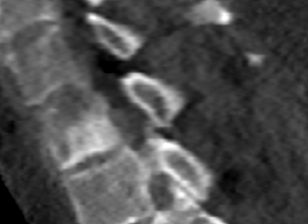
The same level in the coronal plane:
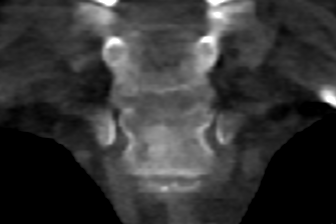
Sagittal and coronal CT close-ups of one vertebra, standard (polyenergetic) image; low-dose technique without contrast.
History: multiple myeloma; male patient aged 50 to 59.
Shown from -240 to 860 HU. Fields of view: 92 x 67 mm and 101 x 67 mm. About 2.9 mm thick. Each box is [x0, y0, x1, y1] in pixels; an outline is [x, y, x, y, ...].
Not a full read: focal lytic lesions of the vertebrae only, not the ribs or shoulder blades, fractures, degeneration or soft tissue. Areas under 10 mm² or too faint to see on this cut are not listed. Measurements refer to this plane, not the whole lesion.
The pictures show the cervical and thoracic spine.
The pictures are centered on T1. Neighbors in view: C6, C7, T2 and T3.
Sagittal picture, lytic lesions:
11 x 6 mm lytic lesion, at [45, 125, 68, 156]. Lytic lesion, 12 x 9 mm, outline [67, 89, 77, 91, 83, 102, 91, 104, 81, 109, 78, 117, 73, 120, 56, 120, 53, 117, 61, 111, 60, 104]. Lytic lesion, 4 x 3 mm, at [122, 183, 134, 195].
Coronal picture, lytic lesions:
9 x 4 mm lytic lesion, at [132, 131, 147, 159]. 5 x 3 mm lytic lesion, at [178, 97, 193, 107].
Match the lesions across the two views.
The lesion at [45, 125, 68, 156] (sagittal) is the one at [132, 131, 147, 159] (coronal): 7 mm front to back, 5 mm side to side, 9 mm tall.